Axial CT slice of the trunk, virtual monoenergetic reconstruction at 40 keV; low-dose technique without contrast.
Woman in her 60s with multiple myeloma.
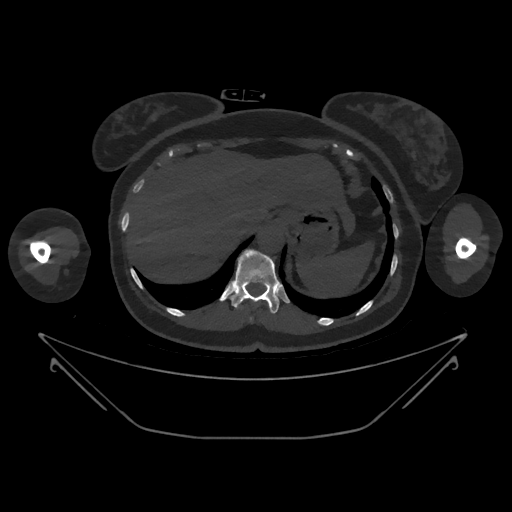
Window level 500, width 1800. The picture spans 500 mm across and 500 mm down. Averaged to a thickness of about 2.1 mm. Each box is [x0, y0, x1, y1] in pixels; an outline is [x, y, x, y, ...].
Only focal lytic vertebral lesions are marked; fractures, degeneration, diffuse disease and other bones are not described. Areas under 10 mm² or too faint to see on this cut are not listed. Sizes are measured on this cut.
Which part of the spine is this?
The slice lies in the thoracic spine.
Vertebra: [230, 250, 279, 312].
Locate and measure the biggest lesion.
No focal lytic lesion is marked on this image.